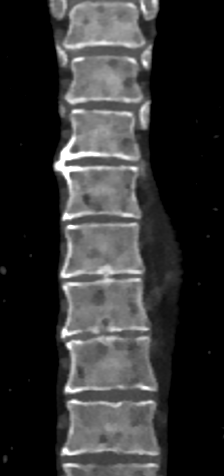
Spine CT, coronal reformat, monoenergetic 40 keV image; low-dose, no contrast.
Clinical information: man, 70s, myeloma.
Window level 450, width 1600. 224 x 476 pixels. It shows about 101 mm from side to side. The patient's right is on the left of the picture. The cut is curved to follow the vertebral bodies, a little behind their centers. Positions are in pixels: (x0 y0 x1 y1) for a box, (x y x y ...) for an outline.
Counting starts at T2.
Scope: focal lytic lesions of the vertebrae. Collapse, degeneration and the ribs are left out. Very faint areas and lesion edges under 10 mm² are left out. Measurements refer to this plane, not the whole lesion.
Vertebrae in view: T2 to T10.
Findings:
0.6 x 0.4 cm focal osteolytic lesion, at (124 78 135 87). Focal osteolytic lesion, 0.4 x 0.4 cm, at (82 194 90 203). 0.7 x 0.5 cm focal osteolytic lesion, at (69 230 81 244). Focal osteolytic lesion, 0.7 x 0.5 cm, at (93 290 103 304). Focal osteolytic lesion, 0.4 x 0.3 cm, at (102 318 109 325). 0.6 x 0.4 cm focal osteolytic lesion, at (128 302 136 314). 0.6 x 0.3 cm focal osteolytic lesion, at (76 366 84 377).
Total: seven focal osteolytic lesions.